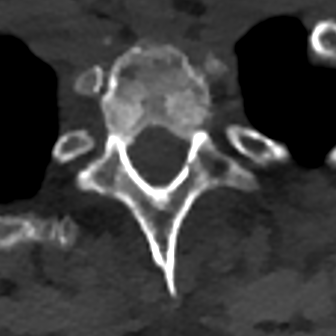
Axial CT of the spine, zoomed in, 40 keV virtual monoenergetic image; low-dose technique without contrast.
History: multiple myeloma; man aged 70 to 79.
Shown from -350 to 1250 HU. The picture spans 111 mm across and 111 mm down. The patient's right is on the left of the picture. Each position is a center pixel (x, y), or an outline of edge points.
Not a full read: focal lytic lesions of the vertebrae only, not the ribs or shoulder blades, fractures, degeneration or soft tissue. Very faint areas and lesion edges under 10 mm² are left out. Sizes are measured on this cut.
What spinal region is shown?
Region: thoracic spine.
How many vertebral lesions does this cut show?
Two osteolytic lesions.
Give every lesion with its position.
Osteolytic lesion, 7 mm, at center (130, 72).
Osteolytic lesion, 6 mm, at center (193, 87).